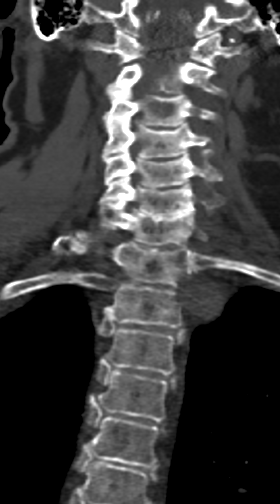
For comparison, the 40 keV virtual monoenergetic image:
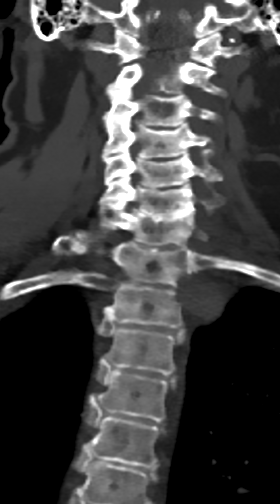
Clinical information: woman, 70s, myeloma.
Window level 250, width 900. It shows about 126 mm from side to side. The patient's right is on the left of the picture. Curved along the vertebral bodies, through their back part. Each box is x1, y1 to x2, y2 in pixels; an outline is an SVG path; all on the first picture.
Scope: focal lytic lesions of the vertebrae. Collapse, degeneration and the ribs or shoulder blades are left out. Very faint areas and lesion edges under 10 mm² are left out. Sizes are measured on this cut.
Top picture: coronal reconstruction of a spine CT, conventional reconstruction; unenhanced low-dose dual-energy scan.
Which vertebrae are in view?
Vertebrae in view: C1 to T6.
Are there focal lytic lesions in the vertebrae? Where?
9 x 6 mm focal osteolytic lesion, at x1=154 y1=104 x2=173 y2=117; about 80 HU inside.